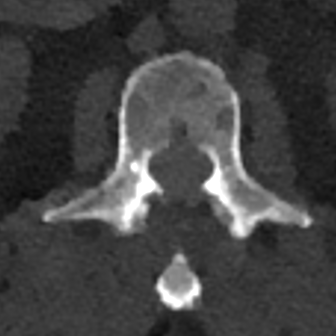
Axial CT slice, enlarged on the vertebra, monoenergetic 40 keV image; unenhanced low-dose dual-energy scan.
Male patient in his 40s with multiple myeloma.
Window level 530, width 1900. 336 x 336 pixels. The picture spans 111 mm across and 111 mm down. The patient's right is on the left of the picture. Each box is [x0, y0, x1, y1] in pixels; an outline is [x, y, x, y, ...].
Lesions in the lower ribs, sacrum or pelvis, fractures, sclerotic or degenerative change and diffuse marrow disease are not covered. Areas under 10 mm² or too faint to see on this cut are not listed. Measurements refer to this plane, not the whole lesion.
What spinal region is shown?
Lumbar spine.
The vertebra's cross-section is at [43, 53, 310, 235].
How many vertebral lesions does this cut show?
One focal lytic lesion.
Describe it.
Focal lytic lesion, 6 x 4 mm, at [216, 108, 230, 125].